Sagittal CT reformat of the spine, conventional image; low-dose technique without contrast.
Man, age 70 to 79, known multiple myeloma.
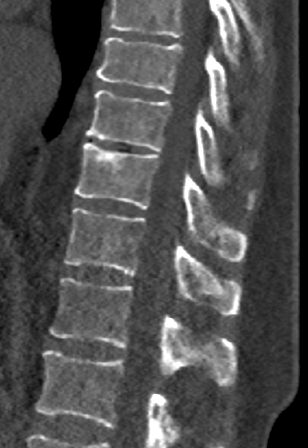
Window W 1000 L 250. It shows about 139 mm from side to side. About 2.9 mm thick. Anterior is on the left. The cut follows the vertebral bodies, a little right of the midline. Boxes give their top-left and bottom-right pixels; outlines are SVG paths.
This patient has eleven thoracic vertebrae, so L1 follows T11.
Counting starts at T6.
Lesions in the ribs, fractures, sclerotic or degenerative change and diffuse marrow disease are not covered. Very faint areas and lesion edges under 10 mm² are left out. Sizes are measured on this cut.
Levels shown: T6 to L3.
Recorded lesions:
No lytic lesion is recorded on this cut.